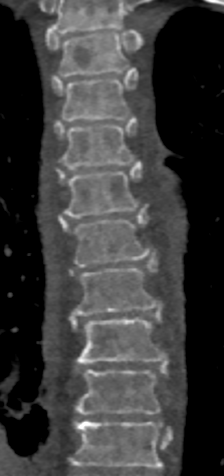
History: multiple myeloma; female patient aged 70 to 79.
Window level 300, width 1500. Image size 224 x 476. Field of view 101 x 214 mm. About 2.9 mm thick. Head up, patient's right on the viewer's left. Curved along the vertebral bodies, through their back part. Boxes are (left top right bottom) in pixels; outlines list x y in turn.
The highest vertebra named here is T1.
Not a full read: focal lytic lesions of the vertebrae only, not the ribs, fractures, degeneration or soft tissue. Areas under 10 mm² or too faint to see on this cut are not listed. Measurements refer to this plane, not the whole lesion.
Spine CT, coronal reformat, conventional image; low-dose technique without contrast.
Vertebrae in view: T1 to T10.
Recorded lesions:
- 10 mm focal lytic lesion, at (74 46 90 66).
- 12 mm focal lytic lesion, at (73 86 96 100).
- 5 mm focal lytic lesion, at (79 143 88 153).
- 6 mm focal lytic lesion, at (80 190 90 200).
- 8 mm focal lytic lesion, at (110 183 122 199).
- 12 mm focal lytic lesion, outline (96 326 114 330 117 336 117 338 111 338 107 341 107 345 110 347 104 349 102 352 99 351 101 346 97 342 97 335 103 334 104 331 96 328).
- 4 mm focal lytic lesion, at (84 402 92 409).